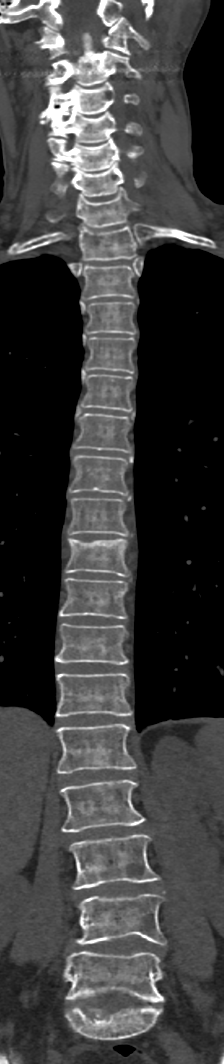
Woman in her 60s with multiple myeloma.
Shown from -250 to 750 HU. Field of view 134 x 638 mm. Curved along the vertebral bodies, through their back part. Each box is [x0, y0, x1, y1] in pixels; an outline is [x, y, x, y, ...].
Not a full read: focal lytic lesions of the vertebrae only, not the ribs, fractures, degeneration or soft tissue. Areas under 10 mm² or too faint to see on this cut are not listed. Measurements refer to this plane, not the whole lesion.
Coronal reconstruction of a spine CT, conventional image; low-dose, no contrast.
Levels shown: C1 to L5.
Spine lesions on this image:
6 by 5 mm osteolytic lesion, at [105, 91, 112, 99]. Osteolytic lesion, 4 by 3 mm, at [112, 174, 117, 179]. Osteolytic lesion, 8 by 3 mm, at [121, 198, 130, 207]. Osteolytic lesion, 7 by 6 mm, at [89, 235, 100, 246]. 9 by 7 mm osteolytic lesion, at [117, 231, 130, 242]. Osteolytic lesion, 18 by 11 mm, at [126, 849, 143, 878]. 11 by 7 mm osteolytic lesion, at [143, 914, 155, 931]. Osteolytic lesion, 11 by 4 mm, at [71, 956, 79, 973].
In all, eight osteolytic lesions on this image. Largest: 18 by 11 mm.